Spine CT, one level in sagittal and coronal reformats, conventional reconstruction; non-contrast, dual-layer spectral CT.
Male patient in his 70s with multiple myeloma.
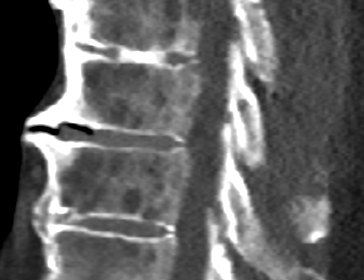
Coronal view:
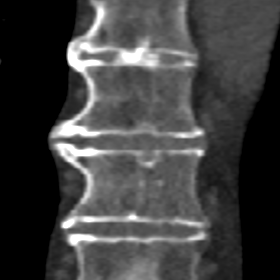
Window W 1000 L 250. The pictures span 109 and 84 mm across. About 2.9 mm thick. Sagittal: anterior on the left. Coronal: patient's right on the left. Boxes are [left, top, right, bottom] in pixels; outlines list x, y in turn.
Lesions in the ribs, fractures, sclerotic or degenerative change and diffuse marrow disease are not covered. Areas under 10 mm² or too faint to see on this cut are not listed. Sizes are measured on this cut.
The pictures show the thoracic spine.
The pictures are centered on T8. Also in view: T7, T9 and T10.
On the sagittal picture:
[{"label": "osteolytic lesion", "size": "8 x 6 mm", "location": "outline [119, 19, 125, 22, 125, 31, 120, 39, 111, 40, 107, 37, 110, 29, 101, 24]"},
{"label": "osteolytic lesion", "size": "partly visible", "location": "outline [165, 0, 177, 0, 180, 6, 179, 20, 171, 23, 163, 20]"},
{"label": "osteolytic lesion", "size": "partly visible", "location": "[188, 0, 200, 18]"},
{"label": "osteolytic lesion", "size": "18 x 11 mm", "location": "seen as 2 separate areas, of which the first was measured, outline [102, 63, 114, 68, 126, 64, 130, 68, 136, 67, 144, 72, 137, 80, 130, 83, 122, 82, 112, 88, 98, 104, 91, 96, 86, 73] and outline [119, 99, 125, 100, 128, 108, 125, 119, 122, 122, 111, 122, 110, 111]"},
{"label": "osteolytic lesion", "size": "18 x 14 mm", "location": "outline [83, 151, 99, 158, 101, 166, 96, 181, 106, 185, 100, 200, 92, 210, 86, 212, 82, 212, 81, 208, 90, 197, 87, 194, 77, 195, 70, 204, 65, 204, 61, 200, 68, 190, 67, 184, 62, 182, 61, 178, 74, 167]"},
{"label": "osteolytic lesion", "size": "7 x 4 mm", "location": "[110, 153, 122, 173]"},
{"label": "osteolytic lesion", "size": "7 x 5 mm", "location": "outline [129, 189, 138, 190, 140, 199, 134, 212, 123, 207, 123, 197]"}]
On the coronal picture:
[{"label": "osteolytic lesion", "size": "8 x 7 mm", "location": "outline [118, 22, 138, 25, 141, 32, 131, 46, 123, 44, 117, 38, 119, 31, 115, 26]"},
{"label": "osteolytic lesion", "size": "20 x 12 mm", "location": "outline [122, 67, 140, 68, 151, 73, 151, 84, 148, 88, 129, 91, 135, 93, 144, 105, 141, 118, 131, 127, 110, 122, 110, 115, 121, 102, 129, 98, 129, 93, 121, 85, 111, 82]"},
{"label": "osteolytic lesion", "size": "6 x 4 mm", "location": "[116, 157, 135, 171]"},
{"label": "osteolytic lesion", "size": "partly visible", "location": "[97, 258, 112, 279]"},
{"label": "osteolytic lesion", "size": "partly visible", "location": "outline [170, 246, 176, 246, 190, 259, 190, 279, 161, 279, 159, 276, 162, 258]"}]
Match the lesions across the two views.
Sagittal [101, 19, 125, 40] matches coronal [115, 22, 141, 46]; AP 7 mm, transverse 8 mm, craniocaudal 7 mm.
The lesion at [110, 153, 122, 173] (sagittal) is the one at [116, 157, 135, 171] (coronal): 4 mm front to back, 6 mm side to side, 6 mm tall.